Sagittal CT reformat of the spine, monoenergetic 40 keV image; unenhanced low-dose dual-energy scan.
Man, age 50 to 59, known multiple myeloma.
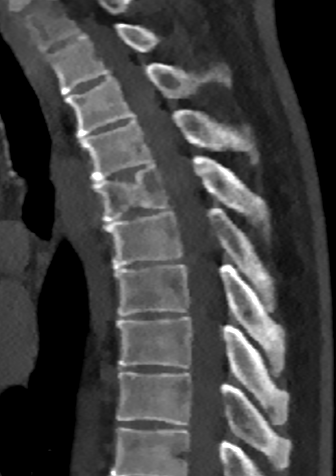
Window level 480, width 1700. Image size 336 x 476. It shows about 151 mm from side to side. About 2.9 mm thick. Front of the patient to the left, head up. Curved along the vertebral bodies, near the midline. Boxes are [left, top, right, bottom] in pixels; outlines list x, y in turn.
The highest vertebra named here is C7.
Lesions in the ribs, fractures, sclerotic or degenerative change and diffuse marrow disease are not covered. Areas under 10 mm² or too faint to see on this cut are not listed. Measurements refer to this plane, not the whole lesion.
Vertebrae in view: C7 to T10.
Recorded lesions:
Focal osteolytic lesion, 13 by 4 mm, seen as 2 separate areas, of which the first was measured, [31, 17, 47, 40] and [48, 0, 62, 17]. Focal osteolytic lesion, 10 by 7 mm, at [109, 190, 125, 210]. 9 by 6 mm focal osteolytic lesion, at [144, 172, 158, 191]. Focal osteolytic lesion, 7 by 5 mm, at [170, 277, 181, 292]. 12 by 5 mm focal osteolytic lesion, at [226, 397, 244, 418].
Total: five focal osteolytic lesions.